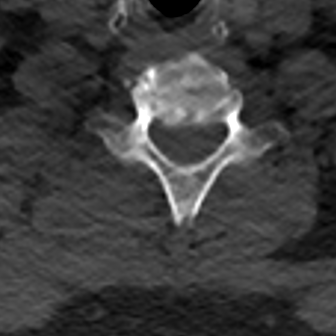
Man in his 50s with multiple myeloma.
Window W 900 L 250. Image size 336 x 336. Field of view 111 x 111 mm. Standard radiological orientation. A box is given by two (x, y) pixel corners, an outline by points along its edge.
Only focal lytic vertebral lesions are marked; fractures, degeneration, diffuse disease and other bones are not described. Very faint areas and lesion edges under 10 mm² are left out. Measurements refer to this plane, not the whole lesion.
Axial CT of the spine, zoomed in, conventional reconstruction; low-dose technique without contrast.
Region: cervical spine.
The slice cuts parts of C6 and C7.
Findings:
No lytic lesion is recorded on this cut.